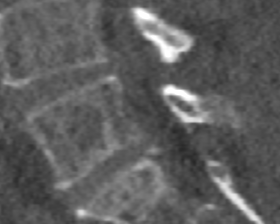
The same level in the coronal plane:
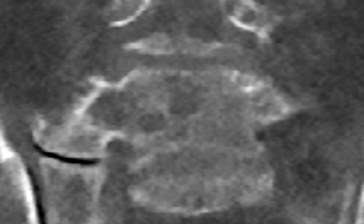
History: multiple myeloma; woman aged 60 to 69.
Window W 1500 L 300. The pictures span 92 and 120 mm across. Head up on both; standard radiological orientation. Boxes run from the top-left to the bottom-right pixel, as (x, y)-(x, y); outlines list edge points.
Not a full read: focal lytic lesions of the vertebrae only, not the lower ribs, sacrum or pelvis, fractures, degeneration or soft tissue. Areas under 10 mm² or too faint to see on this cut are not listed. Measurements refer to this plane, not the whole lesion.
Spine CT, one level in sagittal and coronal reformats, standard (polyenergetic) image; low-dose, no contrast.
Lumbar spine.
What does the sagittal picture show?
Lytic lesion, 14 x 5 mm, at (7, 35)-(23, 78).
Lytic lesion, 15 x 12 mm, seen as 2 separate areas, of which the first was measured, (66, 106)-(104, 150) and (101, 84)-(115, 115).
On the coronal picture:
Lytic lesion, partly visible, at (225, 0)-(236, 11).
Lytic lesion, 14 x 11 mm, seen as 3 separate areas, of which the first was measured, (95, 93)-(135, 125), (166, 76)-(198, 118) and (139, 114)-(165, 131).